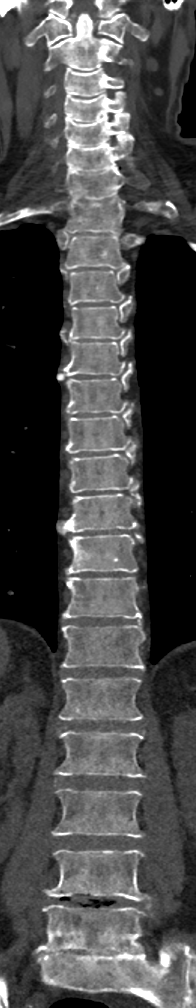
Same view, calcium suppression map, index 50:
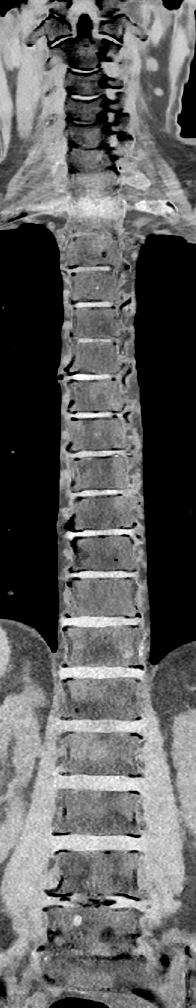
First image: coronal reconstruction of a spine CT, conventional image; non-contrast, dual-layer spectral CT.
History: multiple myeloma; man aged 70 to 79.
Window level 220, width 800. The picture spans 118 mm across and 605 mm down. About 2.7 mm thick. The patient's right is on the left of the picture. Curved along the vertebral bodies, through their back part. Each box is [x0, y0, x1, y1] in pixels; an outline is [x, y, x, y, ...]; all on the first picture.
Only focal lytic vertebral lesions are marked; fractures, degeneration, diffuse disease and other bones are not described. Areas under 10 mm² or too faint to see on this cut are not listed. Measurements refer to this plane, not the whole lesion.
The image shows C1 to L5.
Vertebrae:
C1: [25, 13, 148, 46]
C2: [46, 13, 131, 70]
C3: [44, 68, 124, 96]
C4: [46, 92, 124, 124]
C5: [46, 114, 129, 145]
C6: [55, 136, 133, 172]
C7: [64, 165, 148, 199]
T1: [65, 195, 123, 232]
T2: [65, 233, 123, 268]
T3: [68, 271, 124, 303]
T4: [68, 306, 124, 338]
T5: [64, 342, 123, 374]
T6: [67, 378, 124, 413]
T7: [65, 416, 127, 452]
T8: [68, 454, 132, 492]
T9: [64, 493, 136, 531]
T10: [68, 535, 138, 572]
T11: [64, 577, 141, 617]
T12: [62, 623, 144, 668]
L1: [59, 678, 142, 720]
L2: [55, 731, 143, 776]
L3: [52, 789, 142, 836]
L4: [45, 850, 148, 899]
L5: [38, 905, 144, 951]
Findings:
| Finding | Size | Location |
|---|---|---|
| focal lytic lesion | 0.5 x 0.4 cm | [51, 55, 57, 61] |
| focal lytic lesion | 0.6 x 0.4 cm | [73, 290, 79, 298] |
| focal lytic lesion | 0.4 x 0.3 cm | [77, 325, 83, 330] |
| focal lytic lesion | 0.6 x 0.4 cm | [123, 650, 131, 657] |
| focal lytic lesion | 0.5 x 0.3 cm | [65, 815, 72, 819] |
| focal lytic lesion | 0.5 x 0.3 cm | [57, 937, 62, 944] |
| focal lytic lesion | 0.7 x 0.5 cm | [73, 914, 81, 925] |